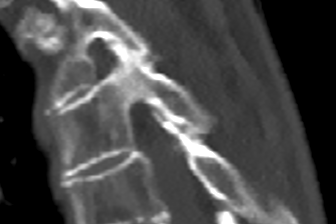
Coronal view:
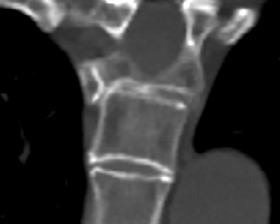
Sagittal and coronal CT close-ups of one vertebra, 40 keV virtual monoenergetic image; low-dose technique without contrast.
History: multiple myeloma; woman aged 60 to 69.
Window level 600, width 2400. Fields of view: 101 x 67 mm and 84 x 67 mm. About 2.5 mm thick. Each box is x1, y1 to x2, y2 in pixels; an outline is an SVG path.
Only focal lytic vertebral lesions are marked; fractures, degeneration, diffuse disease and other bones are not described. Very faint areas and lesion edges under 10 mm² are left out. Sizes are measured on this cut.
Region: thoracic spine.
Centered on T4. Also in view: T2, T3 and T5.
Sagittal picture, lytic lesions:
Focal lytic lesion, 15 x 9 mm, outline M86 108L95 114L98 131L108 132L112 141L110 145L100 147L96 151L86 150L83 143L88 140V136L83 125L74 118L75 112Z. Partly shown focal lytic lesion, at x1=95 y1=206 x2=132 y2=223. Focal lytic lesion, 11 x 4 mm, at x1=130 y1=164 x2=145 y2=198.
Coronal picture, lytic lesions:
Focal lytic lesion, 13 x 5 mm, outline M112 103L119 108L124 106L125 112L116 123V139L112 146H108L104 142V130Z.
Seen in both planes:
The lesion at x1=74 y1=108 x2=112 y2=151 (sagittal) is the one at x1=104 y1=103 x2=125 y2=146 (coronal): 12 mm front to back, 6 mm side to side, 13 mm tall.